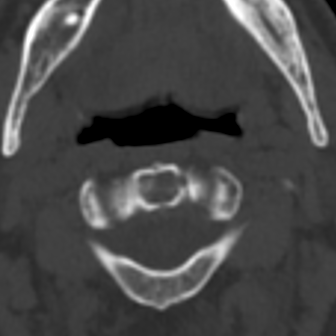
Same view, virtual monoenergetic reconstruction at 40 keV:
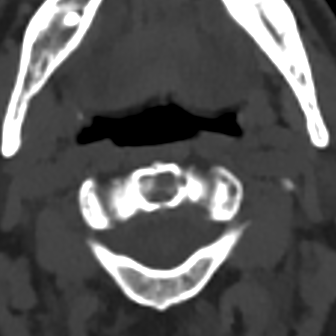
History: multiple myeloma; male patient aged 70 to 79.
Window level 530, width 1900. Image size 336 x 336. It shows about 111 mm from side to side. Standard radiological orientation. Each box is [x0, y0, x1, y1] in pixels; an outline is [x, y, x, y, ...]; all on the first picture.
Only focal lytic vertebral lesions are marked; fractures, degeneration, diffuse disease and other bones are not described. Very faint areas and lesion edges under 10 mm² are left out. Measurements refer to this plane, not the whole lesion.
First image: axial CT slice, enlarged on the vertebra, standard (polyenergetic) image; unenhanced low-dose dual-energy scan.
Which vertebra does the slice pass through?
Levels in the slice: C1 and C2.
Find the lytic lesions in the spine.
11 by 7 mm lytic lesion, at [151, 173, 178, 201].